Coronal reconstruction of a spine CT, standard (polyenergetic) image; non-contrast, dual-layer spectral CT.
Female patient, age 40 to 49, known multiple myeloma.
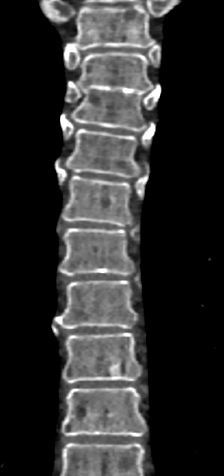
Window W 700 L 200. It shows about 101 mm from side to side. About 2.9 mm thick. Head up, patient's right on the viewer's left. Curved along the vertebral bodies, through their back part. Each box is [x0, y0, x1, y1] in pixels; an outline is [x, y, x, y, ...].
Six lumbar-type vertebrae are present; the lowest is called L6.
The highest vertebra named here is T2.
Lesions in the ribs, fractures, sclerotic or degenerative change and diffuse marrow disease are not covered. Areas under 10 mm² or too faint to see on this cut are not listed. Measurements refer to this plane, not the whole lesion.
Vertebrae in view: T2 to T11.
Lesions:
6 x 4 mm osteolytic lesion, at [123, 10, 135, 20]. Osteolytic lesion, 8 x 3 mm, at [109, 78, 124, 84]. Osteolytic lesion, 6 x 4 mm, at [91, 95, 99, 106]. Osteolytic lesion, 6 x 3 mm, at [83, 138, 96, 144]. Osteolytic lesion, 5 x 3 mm, at [117, 161, 125, 168]. 4 x 3 mm osteolytic lesion, at [101, 200, 109, 207]. Osteolytic lesion, 5 x 4 mm, at [119, 342, 128, 350]. Osteolytic lesion, 9 x 5 mm, at [75, 402, 85, 420]. Osteolytic lesion, partly shown, at [101, 460, 108, 475]. 6 x 5 mm osteolytic lesion, at [121, 457, 133, 468].
In all, ten osteolytic lesions on this image.